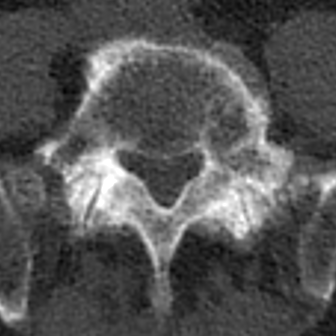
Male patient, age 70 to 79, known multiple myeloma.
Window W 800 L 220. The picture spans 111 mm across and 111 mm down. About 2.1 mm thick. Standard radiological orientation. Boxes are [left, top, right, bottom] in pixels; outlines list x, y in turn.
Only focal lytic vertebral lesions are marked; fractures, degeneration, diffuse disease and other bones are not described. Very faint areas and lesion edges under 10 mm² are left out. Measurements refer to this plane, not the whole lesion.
Spine CT, axial close-up, virtual monoenergetic reconstruction at 120 keV; low-dose, no contrast.
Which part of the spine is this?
Lumbar spine.
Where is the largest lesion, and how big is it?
16 x 12 mm focal lytic lesion, outline [218, 106, 221, 106, 225, 115, 230, 114, 236, 106, 239, 106, 242, 109, 243, 122, 246, 127, 245, 134, 224, 149, 218, 149, 208, 136, 217, 127, 217, 119, 212, 112].
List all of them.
- 5 x 4 mm focal lytic lesion, at [72, 136, 85, 149].
- 16 x 12 mm focal lytic lesion, outline [218, 106, 221, 106, 225, 115, 230, 114, 236, 106, 239, 106, 242, 109, 243, 122, 246, 127, 245, 134, 224, 149, 218, 149, 208, 136, 217, 127, 217, 119, 212, 112].